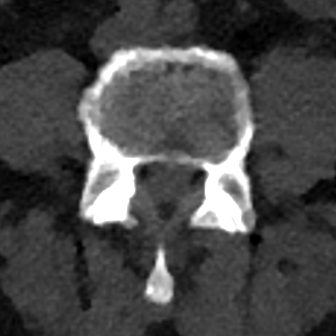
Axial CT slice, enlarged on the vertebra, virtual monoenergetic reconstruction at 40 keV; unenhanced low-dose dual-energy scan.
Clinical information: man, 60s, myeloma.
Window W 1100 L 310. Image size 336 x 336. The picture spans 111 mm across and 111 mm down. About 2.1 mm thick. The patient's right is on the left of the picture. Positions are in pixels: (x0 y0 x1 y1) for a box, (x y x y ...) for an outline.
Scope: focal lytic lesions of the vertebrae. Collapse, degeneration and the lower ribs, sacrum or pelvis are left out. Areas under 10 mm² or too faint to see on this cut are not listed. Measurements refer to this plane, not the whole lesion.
Region: lumbar spine.
The vertebra's cross-section is at (79 47 254 231).
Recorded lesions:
No focal lytic lesion is marked on this image.